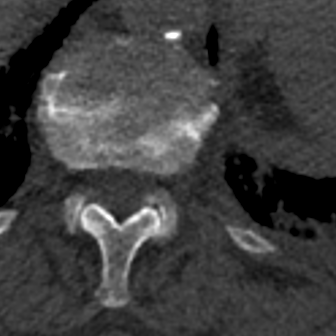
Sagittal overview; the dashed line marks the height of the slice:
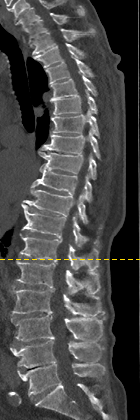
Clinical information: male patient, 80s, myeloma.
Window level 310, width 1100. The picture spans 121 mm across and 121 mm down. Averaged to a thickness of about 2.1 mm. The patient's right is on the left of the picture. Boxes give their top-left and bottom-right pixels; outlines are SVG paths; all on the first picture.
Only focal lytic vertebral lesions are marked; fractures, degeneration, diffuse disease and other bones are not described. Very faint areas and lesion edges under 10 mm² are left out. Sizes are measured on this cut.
Top picture: axial CT of the spine, zoomed in, conventional reconstruction; non-contrast, dual-layer spectral CT.
The slice cuts parts of T12 and L1.
The vertebra's cross-section is at x1=38 y1=74 x2=216 y2=306.
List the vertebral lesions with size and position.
No lytic lesion is recorded on this cut.